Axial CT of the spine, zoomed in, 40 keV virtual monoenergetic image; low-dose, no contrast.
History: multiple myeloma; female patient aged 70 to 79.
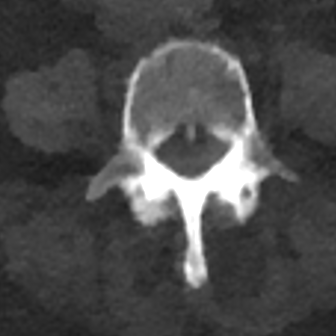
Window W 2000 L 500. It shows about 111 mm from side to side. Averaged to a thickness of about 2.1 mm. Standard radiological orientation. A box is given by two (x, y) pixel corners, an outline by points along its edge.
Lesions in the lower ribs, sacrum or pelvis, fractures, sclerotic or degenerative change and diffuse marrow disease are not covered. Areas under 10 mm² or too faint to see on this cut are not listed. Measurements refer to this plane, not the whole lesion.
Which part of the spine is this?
Region: lumbar spine.
Vertebra: (89, 40)-(285, 284).
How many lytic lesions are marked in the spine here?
No lytic lesion is recorded on this cut.